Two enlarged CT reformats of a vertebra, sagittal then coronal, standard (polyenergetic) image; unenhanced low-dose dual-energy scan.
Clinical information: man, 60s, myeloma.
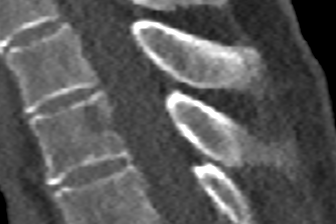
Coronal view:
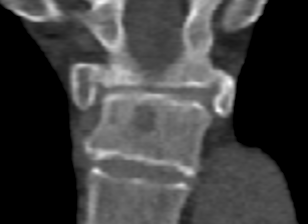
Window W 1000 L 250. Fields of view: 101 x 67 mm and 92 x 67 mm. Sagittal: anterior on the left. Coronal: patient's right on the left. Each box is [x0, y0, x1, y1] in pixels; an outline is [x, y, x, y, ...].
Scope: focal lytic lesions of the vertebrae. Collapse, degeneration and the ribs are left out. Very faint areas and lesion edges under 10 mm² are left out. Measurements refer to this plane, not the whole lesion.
Region: thoracic spine.
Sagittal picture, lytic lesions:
[{"label": "lytic lesion", "size": "12 x 7 mm", "location": "outline [88, 104, 97, 106, 97, 112, 102, 115, 102, 124, 109, 124, 113, 120, 116, 128, 100, 132, 91, 131, 85, 125, 85, 112, 82, 107]", "density": "about 70 HU inside"}]
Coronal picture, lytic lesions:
[{"label": "lytic lesion", "size": "9 x 7 mm", "location": "[132, 104, 156, 131]", "density": "about 80 HU inside"}]
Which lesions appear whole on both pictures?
The lesion at [82, 104, 116, 132] (sagittal) is the one at [132, 104, 156, 131] (coronal): 10 mm front to back, 7 mm side to side, 8 mm tall.